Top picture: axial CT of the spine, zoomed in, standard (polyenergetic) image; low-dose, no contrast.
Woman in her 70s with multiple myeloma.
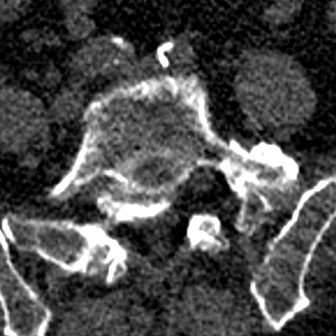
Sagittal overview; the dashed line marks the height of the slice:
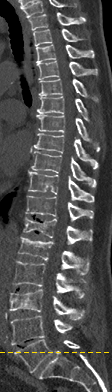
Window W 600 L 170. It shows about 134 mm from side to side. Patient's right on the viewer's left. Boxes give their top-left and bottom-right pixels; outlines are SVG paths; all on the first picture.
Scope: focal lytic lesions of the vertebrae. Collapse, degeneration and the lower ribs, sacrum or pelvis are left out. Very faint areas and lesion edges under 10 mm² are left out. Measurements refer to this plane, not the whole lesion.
This is L5.
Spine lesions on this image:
Lytic lesion, 6 by 5 mm, in 2 parts (size of the first), x1=158 y1=170 x2=171 y2=182 and x1=135 y1=164 x2=150 y2=177.
In all, one lytic lesion on this image.